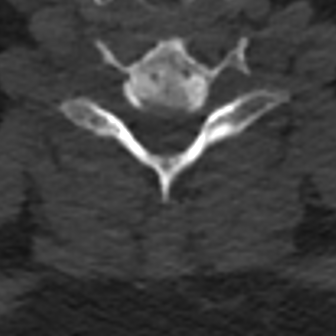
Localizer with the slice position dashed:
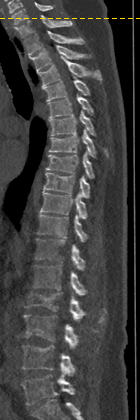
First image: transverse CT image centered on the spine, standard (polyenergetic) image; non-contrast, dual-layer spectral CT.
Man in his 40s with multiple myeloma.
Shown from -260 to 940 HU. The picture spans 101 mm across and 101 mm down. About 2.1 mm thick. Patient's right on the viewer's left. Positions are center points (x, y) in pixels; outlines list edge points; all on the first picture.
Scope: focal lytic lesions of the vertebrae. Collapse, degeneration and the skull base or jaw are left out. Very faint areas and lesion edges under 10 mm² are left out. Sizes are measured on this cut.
Levels in the slice: C6 and C7.
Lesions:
No focal lytic lesion is marked on this image.